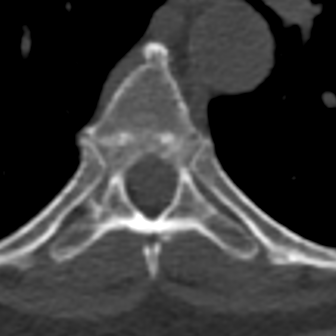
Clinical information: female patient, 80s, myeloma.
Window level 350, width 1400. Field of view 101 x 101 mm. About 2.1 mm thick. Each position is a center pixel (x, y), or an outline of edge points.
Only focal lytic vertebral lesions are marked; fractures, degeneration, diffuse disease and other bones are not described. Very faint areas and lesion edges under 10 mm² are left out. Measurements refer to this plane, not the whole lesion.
Spine CT, axial close-up, conventional image; unenhanced low-dose dual-energy scan.
The slice lies in the thoracic spine.
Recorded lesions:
No lytic lesion is recorded on this cut.